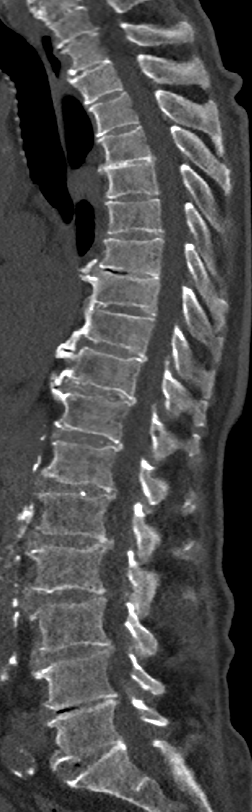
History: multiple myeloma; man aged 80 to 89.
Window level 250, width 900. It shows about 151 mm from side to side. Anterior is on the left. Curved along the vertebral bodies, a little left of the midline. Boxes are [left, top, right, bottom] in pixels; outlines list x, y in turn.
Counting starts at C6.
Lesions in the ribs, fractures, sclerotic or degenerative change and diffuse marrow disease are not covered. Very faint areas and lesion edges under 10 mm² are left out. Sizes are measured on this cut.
Sagittal reconstruction of a spine CT, conventional reconstruction; low-dose, no contrast.
Vertebrae in view: C6 to L5.
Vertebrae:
C6: [28, 0, 79, 23]
C7: [48, 0, 149, 47]
T1: [62, 22, 193, 74]
T2: [69, 55, 208, 103]
T3: [90, 90, 221, 146]
T4: [99, 126, 230, 193]
T5: [99, 159, 224, 232]
T6: [106, 198, 227, 308]
T7: [87, 238, 226, 329]
T8: [81, 267, 222, 359]
T9: [59, 303, 212, 397]
T10: [53, 347, 206, 425]
T11: [52, 389, 198, 458]
T12: [43, 441, 195, 504]
L1: [37, 492, 194, 557]
L2: [27, 544, 191, 614]
L3: [31, 598, 157, 655]
L4: [33, 649, 164, 710]
L5: [47, 698, 167, 769]
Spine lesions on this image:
| Label | Size on this cut | Position |
|---|---|---|
| osteolytic lesion | 8 x 6 mm | [84, 363, 95, 372] |
| osteolytic lesion | 10 x 5 mm | [69, 399, 81, 410] |